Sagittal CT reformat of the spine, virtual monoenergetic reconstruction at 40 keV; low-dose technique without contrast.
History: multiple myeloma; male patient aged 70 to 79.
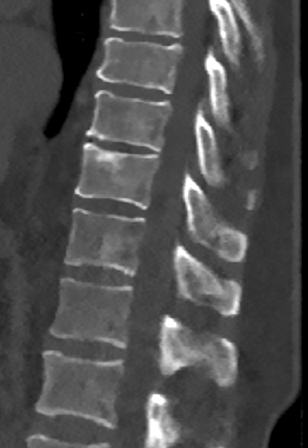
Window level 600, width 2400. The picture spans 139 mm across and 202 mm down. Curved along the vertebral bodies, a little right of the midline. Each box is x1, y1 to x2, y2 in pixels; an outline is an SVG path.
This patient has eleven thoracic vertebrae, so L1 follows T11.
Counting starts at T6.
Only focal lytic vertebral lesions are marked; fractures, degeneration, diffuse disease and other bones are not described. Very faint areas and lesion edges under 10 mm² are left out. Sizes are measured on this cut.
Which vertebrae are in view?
Levels shown: T6 to L3.
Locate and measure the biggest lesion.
No focal lytic lesion is marked on this image.